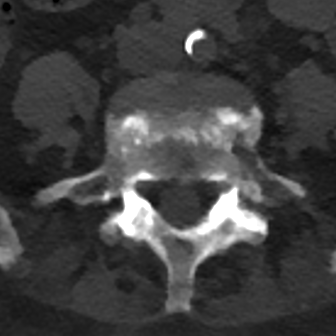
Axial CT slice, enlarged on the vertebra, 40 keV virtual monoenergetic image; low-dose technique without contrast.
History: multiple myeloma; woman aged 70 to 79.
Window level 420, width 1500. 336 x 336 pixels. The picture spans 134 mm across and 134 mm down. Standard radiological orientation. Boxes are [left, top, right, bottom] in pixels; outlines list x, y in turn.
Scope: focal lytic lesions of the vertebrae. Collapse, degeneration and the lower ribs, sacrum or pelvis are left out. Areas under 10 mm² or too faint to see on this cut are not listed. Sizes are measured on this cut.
The slice lies in the lumbar spine.
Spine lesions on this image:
Osteolytic lesion, 12 mm, outline [237, 144, 255, 153, 255, 164, 252, 167, 249, 167, 246, 160, 240, 160, 232, 152, 232, 147].
In all, one osteolytic lesion on this image.